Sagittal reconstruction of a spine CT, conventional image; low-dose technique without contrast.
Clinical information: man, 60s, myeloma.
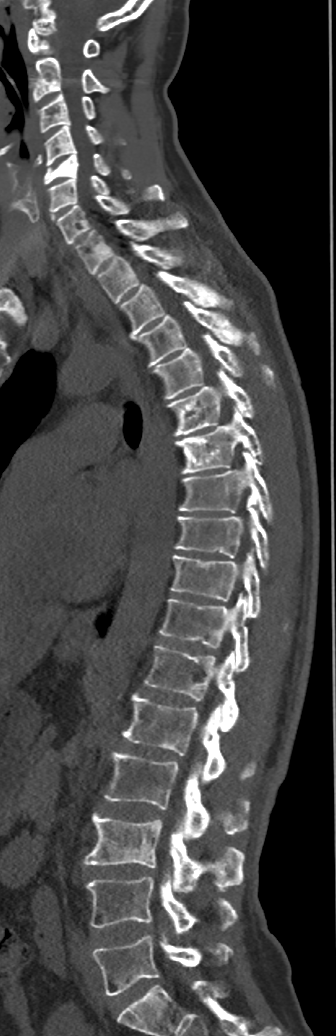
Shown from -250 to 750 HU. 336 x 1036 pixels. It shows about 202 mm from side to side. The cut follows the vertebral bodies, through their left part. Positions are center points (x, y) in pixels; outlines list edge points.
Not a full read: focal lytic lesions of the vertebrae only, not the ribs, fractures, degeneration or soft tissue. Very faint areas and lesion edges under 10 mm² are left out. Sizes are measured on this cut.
Levels shown: C1 to L5.
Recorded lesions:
8 x 5 mm osteolytic lesion, at center (52, 111).
6 x 2 mm osteolytic lesion, at center (189, 414).
10 x 5 mm osteolytic lesion, at center (232, 499).
9 x 6 mm osteolytic lesion, at center (198, 675).
7 x 6 mm osteolytic lesion, at center (144, 720).
7 x 4 mm osteolytic lesion, at center (98, 918).